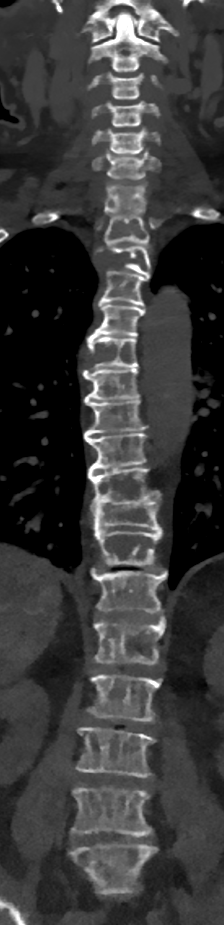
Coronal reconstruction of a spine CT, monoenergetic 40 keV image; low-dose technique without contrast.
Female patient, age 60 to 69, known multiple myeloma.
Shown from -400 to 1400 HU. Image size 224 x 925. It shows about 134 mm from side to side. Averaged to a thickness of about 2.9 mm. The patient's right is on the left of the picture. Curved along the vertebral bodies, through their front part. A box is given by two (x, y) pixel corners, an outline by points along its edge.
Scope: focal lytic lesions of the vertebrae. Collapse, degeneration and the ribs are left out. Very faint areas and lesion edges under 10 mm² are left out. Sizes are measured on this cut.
The image shows C1 to L5.
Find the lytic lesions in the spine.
12 x 8 mm osteolytic lesion, at (116, 42)-(134, 55).
5 x 4 mm osteolytic lesion, at (108, 200)-(114, 207).
22 x 12 mm osteolytic lesion, at (110, 219)-(145, 238).
21 x 11 mm osteolytic lesion, outline (138, 250) (143, 255) (146, 269) (142, 269) (141, 266) (135, 262) (122, 264) (118, 259) (115, 258) (114, 255) (121, 252) (128, 252) (129, 256) (134, 259) (137, 256) (136, 252).
20 x 14 mm osteolytic lesion, outline (115, 274) (123, 278) (118, 286) (118, 288) (121, 290) (128, 282) (134, 282) (131, 291) (135, 294) (136, 298) (132, 294) (124, 294) (120, 296) (108, 295) (111, 290) (116, 287) (115, 283) (110, 278).
10 x 6 mm osteolytic lesion, in 2 parts (size of the first), (120, 310)-(133, 321) and (109, 320)-(117, 327).
26 x 12 mm osteolytic lesion, at (90, 344)-(131, 364).
10 x 8 mm osteolytic lesion, at (100, 382)-(115, 396).
10 x 8 mm osteolytic lesion, at (119, 373)-(131, 388).
13 x 8 mm osteolytic lesion, at (108, 406)-(128, 420).
13 x 6 mm osteolytic lesion, in 2 parts (size of the first), (103, 450)-(124, 461) and (121, 437)-(128, 451).
25 x 16 mm osteolytic lesion, at (99, 473)-(140, 499).
20 x 9 mm osteolytic lesion, at (116, 508)-(148, 522).
29 x 15 mm osteolytic lesion, outline (114, 535) (143, 536) (150, 538) (152, 542) (151, 546) (146, 549) (143, 559) (136, 558) (141, 549) (138, 546) (134, 546) (131, 549) (131, 554) (126, 559) (120, 559) (115, 553) (109, 552) (105, 546) (105, 540).
18 x 15 mm osteolytic lesion, in 3 parts (size of the first), (126, 631)-(152, 656), (103, 640)-(109, 654) and (109, 628)-(116, 636).
13 x 10 mm osteolytic lesion, in 2 parts (size of the first), (108, 679)-(125, 699) and (140, 687)-(147, 716).
17 x 7 mm osteolytic lesion, at (84, 731)-(99, 756).
19 x 15 mm osteolytic lesion, outline (115, 734) (118, 735) (117, 739) (120, 747) (125, 743) (132, 747) (137, 746) (138, 748) (131, 754) (123, 753) (120, 750) (116, 760) (109, 758) (108, 749) (110, 744) (108, 741).
6 x 5 mm osteolytic lesion, in 3 parts (size of the first), (129, 811)-(136, 819), (118, 797)-(123, 806) and (106, 810)-(111, 816).
7 x 5 mm osteolytic lesion, at (79, 852)-(87, 861).
9 x 6 mm osteolytic lesion, at (128, 849)-(138, 862).